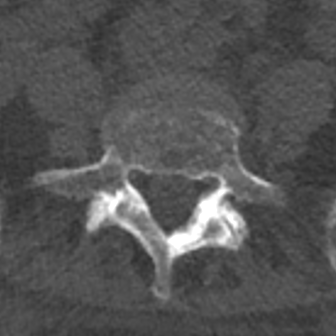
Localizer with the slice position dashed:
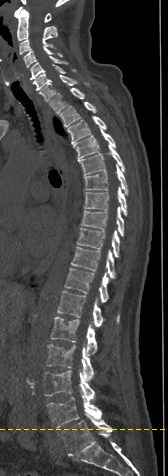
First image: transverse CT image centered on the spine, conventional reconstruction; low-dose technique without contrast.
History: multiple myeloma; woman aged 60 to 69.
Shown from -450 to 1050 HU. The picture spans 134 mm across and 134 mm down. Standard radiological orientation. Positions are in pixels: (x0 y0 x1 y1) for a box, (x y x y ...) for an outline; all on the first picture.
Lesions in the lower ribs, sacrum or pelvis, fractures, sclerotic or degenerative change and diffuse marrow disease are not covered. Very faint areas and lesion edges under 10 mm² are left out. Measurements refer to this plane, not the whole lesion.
This is L5.
L5 lies at (36 113 283 298).
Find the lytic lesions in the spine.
10 by 7 mm osteolytic lesion, at (160 150 183 168).
In all, one osteolytic lesion on this image.